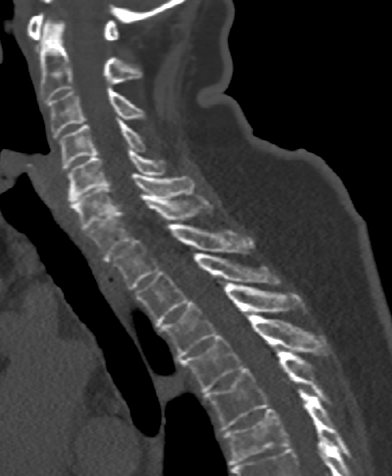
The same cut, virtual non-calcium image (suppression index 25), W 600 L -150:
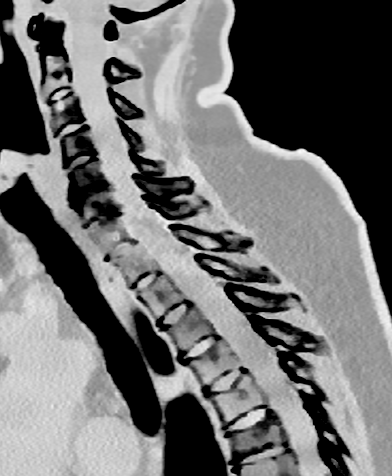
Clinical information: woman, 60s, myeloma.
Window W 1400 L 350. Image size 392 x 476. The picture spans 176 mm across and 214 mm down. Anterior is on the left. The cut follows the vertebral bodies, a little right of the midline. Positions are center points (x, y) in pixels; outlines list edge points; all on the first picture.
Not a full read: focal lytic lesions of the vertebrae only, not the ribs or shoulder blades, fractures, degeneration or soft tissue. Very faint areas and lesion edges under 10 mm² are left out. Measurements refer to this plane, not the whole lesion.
Top picture: sagittal reconstruction of a spine CT, conventional reconstruction; low-dose, no contrast.
Vertebrae in view: C1 to T7.
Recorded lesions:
Osteolytic lesion, 7 by 6 mm, at center (53, 63).
Osteolytic lesion, 9 by 6 mm, at center (56, 82).
Osteolytic lesion, 12 by 5 mm, at center (58, 113).
Osteolytic lesion, 6 by 4 mm, at center (87, 211).
Osteolytic lesion, 12 by 5 mm, at center (154, 303).
Osteolytic lesion, 13 by 8 mm, at center (204, 371).
Osteolytic lesion, 12 by 6 mm, at center (225, 408).